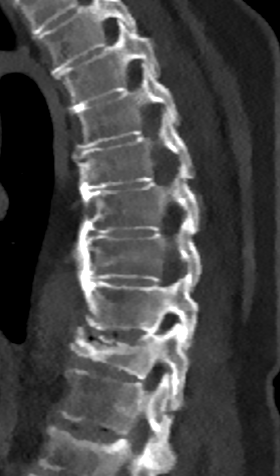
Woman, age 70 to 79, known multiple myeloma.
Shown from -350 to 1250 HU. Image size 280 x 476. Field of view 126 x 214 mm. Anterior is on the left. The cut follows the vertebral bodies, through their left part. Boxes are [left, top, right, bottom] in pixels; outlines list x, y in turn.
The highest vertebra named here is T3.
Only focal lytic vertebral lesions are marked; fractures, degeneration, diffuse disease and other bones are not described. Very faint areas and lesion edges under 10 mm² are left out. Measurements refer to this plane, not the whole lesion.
Spine CT, sagittal reformat, virtual monoenergetic reconstruction at 40 keV; low-dose, no contrast.
Vertebrae in view: T3 to L1.
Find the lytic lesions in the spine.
Focal lytic lesion, 17 by 11 mm, outline [107, 194, 112, 195, 111, 199, 113, 201, 121, 201, 121, 205, 123, 206, 119, 208, 124, 216, 111, 220, 106, 227, 97, 228, 96, 223, 103, 222, 107, 214, 113, 208, 108, 206, 105, 201]. 8 by 4 mm focal lytic lesion, at [106, 291, 122, 301]. 8 by 6 mm focal lytic lesion, at [52, 450, 65, 465].
Summary: three focal lytic lesions. Largest: 17 by 11 mm.